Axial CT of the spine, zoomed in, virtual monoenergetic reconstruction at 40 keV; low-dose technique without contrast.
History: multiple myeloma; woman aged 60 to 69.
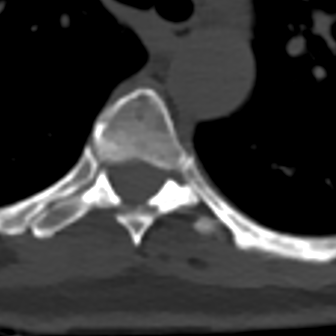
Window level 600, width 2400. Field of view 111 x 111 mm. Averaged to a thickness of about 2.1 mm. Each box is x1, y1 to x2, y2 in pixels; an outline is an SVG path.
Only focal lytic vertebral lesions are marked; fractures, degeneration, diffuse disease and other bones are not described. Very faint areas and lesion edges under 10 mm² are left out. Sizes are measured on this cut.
Thoracic spine.
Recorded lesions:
No lytic lesion is recorded on this cut.